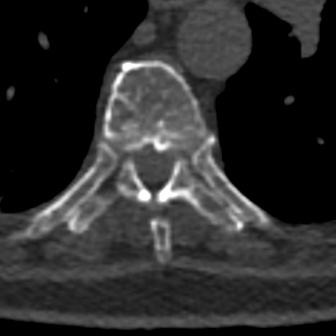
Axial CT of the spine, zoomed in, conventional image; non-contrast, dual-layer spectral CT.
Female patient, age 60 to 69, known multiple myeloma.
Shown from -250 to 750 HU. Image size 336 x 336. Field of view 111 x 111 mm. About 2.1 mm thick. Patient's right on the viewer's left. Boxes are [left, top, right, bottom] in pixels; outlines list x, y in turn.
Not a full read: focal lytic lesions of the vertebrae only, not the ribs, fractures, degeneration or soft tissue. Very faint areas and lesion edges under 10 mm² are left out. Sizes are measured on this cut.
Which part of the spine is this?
Thoracic spine.
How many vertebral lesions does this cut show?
One focal lytic lesion.
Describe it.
Focal lytic lesion, 9 by 6 mm, seen as 2 separate areas, of which the first was measured, [138, 87, 159, 109] and [114, 101, 133, 129].